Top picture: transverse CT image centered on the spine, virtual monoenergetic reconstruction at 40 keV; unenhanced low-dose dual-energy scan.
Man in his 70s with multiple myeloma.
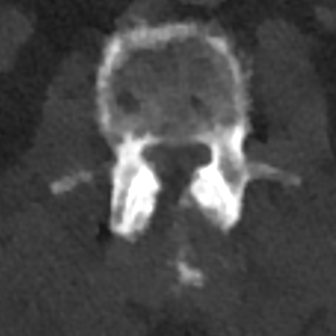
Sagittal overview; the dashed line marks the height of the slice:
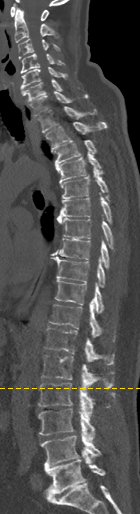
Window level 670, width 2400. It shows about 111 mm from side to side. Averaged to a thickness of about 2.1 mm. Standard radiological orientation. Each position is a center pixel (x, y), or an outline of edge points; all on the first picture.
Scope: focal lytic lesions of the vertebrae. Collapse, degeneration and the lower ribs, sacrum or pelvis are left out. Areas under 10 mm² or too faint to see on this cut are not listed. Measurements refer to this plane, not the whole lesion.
Levels in the slice: L1 and L2.
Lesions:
[{"label": "focal osteolytic lesion", "size": "9 x 6 mm", "location": "center (128, 101)"},
{"label": "focal osteolytic lesion", "size": "6 x 3 mm", "location": "center (196, 103)"}]